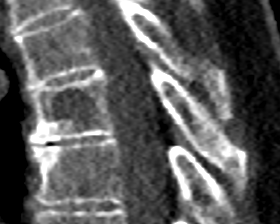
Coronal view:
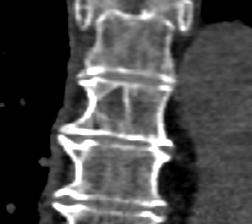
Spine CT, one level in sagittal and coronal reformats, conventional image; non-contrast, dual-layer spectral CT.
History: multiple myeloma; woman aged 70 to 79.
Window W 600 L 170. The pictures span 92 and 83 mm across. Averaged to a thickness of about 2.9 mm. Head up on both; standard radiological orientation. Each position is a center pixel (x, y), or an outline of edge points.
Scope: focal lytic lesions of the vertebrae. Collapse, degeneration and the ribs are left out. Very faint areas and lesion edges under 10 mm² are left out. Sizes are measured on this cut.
The pictures show the thoracic spine.
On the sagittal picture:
16 x 13 mm lytic lesion, at center (71, 109); about 30 HU inside.
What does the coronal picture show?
Lytic lesion, 6 x 3 mm, at center (107, 38). Lytic lesion, 6 x 5 mm, at center (136, 54). Lytic lesion, 11 x 8 mm, in 2 parts (size of the first), center (112, 103) and center (139, 112); about 30 HU inside. Lytic lesion, 8 x 4 mm, at center (95, 174).